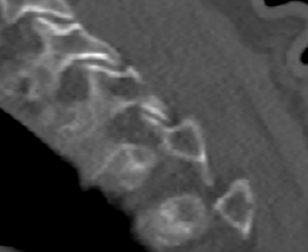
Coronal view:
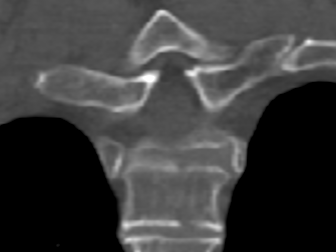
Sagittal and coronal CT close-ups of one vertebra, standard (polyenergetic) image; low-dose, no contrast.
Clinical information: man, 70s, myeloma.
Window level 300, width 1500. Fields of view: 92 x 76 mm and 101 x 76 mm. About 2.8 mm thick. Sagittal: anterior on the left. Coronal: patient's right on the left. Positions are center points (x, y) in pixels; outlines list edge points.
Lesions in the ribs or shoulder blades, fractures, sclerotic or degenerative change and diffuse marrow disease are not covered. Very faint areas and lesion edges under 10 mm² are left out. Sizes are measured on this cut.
Region: cervical and thoracic spine.
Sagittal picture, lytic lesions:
0.7 x 0.4 cm focal lytic lesion, at center (121, 85).
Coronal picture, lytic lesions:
- 0.9 x 0.4 cm focal lytic lesion, at center (233, 77).
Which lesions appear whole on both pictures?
The lesion at center (121, 85) (sagittal) is the one at center (233, 77) (coronal).